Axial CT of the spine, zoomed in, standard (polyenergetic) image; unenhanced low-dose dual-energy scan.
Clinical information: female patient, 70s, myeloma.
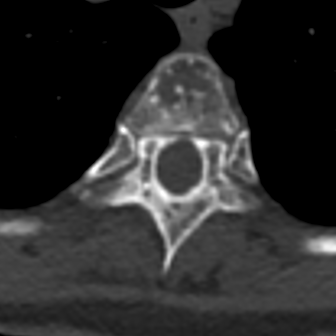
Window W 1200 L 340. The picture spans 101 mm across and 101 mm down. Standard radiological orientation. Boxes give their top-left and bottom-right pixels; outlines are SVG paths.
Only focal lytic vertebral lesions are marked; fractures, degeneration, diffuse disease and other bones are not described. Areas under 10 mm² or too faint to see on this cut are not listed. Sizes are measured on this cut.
The slice lies in the thoracic spine.
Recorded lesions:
17 x 12 mm osteolytic lesion, outline M178 60H185L190 65L204 63L205 67L201 71L197 70L196 74L208 80L212 88L211 93L194 88L187 90L181 85H175L173 90L179 100L168 104L158 94L157 89L161 82V74L171 76L174 64Z.
In all, one osteolytic lesion on this image.